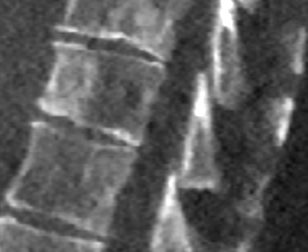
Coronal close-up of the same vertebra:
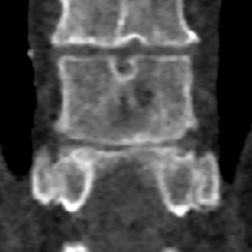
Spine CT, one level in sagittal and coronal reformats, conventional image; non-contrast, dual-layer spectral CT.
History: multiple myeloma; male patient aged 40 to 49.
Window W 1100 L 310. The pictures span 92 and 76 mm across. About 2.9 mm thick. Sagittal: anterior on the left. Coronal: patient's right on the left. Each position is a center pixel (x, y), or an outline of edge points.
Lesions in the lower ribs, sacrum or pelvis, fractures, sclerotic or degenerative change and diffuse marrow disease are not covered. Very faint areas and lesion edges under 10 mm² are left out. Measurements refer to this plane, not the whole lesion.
The pictures show the thoracic and lumbar spine.
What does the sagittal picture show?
7 mm focal osteolytic lesion, at center (131, 96).
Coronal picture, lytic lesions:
Focal osteolytic lesion, 7 mm, outline (137, 84) (146, 86) (153, 94) (145, 106) (138, 102) (134, 94) (134, 87).
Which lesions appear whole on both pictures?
The lesion at center (131, 96) (sagittal) is the one at center (143, 95) (coronal): 4 mm front to back, 6 mm side to side, 7 mm tall.